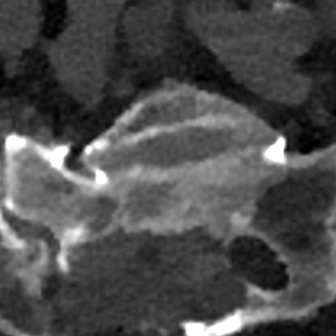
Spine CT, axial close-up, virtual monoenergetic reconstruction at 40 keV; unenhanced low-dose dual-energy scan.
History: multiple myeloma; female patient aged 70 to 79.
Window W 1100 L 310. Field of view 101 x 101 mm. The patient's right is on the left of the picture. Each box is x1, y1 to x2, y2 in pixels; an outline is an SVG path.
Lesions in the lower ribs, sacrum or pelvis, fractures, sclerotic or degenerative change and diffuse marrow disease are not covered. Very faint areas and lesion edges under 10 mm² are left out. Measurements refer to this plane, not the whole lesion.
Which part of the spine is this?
The slice lies in the lumbar spine.
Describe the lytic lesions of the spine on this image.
No lytic lesion was outlined on this cut.